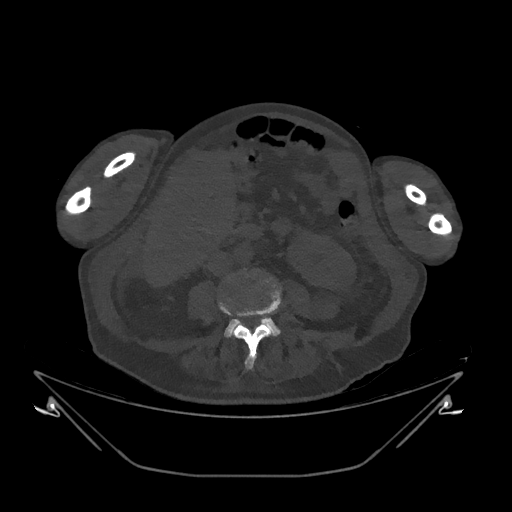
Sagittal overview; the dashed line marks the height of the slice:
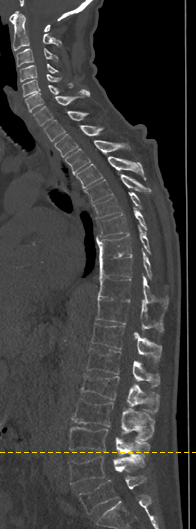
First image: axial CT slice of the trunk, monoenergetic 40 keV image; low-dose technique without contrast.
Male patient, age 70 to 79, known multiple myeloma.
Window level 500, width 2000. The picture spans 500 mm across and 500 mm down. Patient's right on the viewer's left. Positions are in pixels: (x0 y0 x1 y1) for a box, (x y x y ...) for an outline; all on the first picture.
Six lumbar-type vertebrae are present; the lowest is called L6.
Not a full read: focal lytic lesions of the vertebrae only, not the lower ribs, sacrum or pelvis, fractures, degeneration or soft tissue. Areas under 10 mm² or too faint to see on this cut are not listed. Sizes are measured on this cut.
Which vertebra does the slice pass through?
Levels in the slice: L4 and L5.
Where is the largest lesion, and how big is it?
No lytic lesion is recorded on this cut.